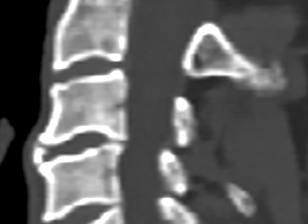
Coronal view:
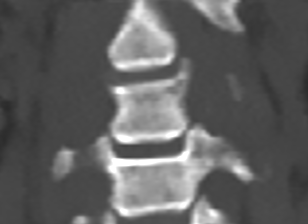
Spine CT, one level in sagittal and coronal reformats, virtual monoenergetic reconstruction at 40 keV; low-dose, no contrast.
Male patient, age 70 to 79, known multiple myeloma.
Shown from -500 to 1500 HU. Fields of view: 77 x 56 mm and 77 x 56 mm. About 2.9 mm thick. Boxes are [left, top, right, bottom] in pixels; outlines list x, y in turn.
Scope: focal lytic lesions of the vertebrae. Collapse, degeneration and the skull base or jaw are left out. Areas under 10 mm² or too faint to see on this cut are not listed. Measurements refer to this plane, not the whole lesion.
Cervical spine.
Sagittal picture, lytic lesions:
No lytic lesion was outlined on this cut.
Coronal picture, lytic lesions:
No focal lytic lesion is marked on this image.